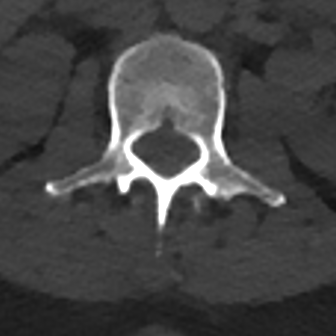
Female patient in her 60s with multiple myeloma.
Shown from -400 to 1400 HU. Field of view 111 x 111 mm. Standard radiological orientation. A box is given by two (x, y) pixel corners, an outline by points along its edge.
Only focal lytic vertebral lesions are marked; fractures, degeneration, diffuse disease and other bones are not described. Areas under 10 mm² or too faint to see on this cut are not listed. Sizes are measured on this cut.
Axial CT of the spine, zoomed in, virtual monoenergetic reconstruction at 40 keV; low-dose, no contrast.
The slice lies in the lumbar spine.
Lesions:
No lytic lesion was outlined on this cut.